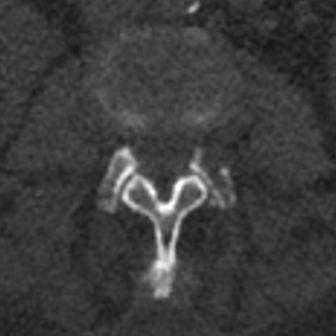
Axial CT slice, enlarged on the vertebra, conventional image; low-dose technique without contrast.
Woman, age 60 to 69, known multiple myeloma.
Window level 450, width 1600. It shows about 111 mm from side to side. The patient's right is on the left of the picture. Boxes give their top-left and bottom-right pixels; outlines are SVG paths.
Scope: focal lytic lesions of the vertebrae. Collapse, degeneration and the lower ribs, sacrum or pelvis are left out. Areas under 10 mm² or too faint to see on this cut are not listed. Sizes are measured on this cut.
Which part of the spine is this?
Region: lumbar spine.
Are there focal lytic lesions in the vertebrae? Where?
No lytic lesion is recorded on this cut.